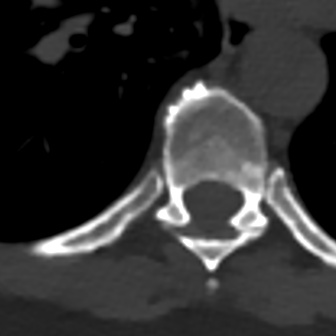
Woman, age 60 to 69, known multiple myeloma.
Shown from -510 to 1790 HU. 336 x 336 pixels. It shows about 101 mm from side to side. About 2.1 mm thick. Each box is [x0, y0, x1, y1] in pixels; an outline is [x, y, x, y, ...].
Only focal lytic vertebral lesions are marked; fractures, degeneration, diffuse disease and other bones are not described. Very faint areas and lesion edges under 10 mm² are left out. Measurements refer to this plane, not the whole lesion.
Spine CT, axial close-up, virtual monoenergetic reconstruction at 40 keV; non-contrast, dual-layer spectral CT.
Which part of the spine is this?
Region: thoracic spine.
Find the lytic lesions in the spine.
No lytic lesion was outlined on this cut.